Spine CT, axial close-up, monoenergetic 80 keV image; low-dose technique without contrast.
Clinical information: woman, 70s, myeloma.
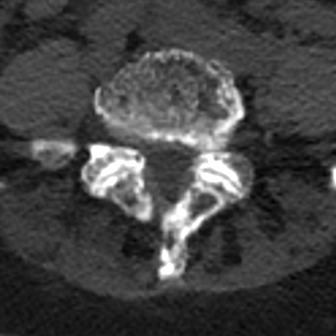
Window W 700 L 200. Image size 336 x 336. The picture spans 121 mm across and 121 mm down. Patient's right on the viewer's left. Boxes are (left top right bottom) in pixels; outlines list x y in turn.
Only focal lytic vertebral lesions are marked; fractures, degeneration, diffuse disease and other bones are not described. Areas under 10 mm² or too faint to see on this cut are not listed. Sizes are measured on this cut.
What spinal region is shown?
The slice lies in the lumbar spine.
Vertebra: (85 49 243 276).
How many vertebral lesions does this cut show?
Two focal osteolytic lesions.
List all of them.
- 17 by 10 mm focal osteolytic lesion, in 5 parts (size of the first), outline (206 76 210 79 219 80 211 101 227 110 227 115 222 119 214 119 205 111 198 109 198 94 206 88 204 80), (152 57 177 74), (169 85 183 105), (185 63 202 75) and (120 95 127 105).
- 9 by 5 mm focal osteolytic lesion, at (193 196 213 213).